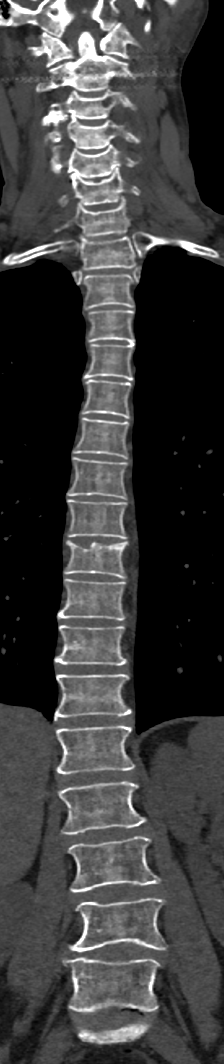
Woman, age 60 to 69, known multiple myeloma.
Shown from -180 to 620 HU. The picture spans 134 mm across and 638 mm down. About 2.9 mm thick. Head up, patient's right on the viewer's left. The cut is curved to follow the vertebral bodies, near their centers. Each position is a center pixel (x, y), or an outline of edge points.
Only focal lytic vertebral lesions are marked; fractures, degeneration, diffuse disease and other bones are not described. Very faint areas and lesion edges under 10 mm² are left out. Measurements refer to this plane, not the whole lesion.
Spine CT, coronal reformat, conventional reconstruction; low-dose technique without contrast.
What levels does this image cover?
The image shows C1 to L5.
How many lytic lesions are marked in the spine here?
14 lytic lesions.
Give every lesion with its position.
7 x 5 mm lytic lesion, at center (106, 101).
6 x 4 mm lytic lesion, at center (109, 131).
6 x 5 mm lytic lesion, at center (114, 181).
10 x 6 mm lytic lesion, at center (121, 246).
9 x 5 mm lytic lesion, at center (123, 367).
5 x 3 mm lytic lesion, at center (92, 484).
6 x 5 mm lytic lesion, at center (87, 634).
5 x 3 mm lytic lesion, at center (66, 706).
10 x 6 mm lytic lesion, at center (68, 739).
8 x 4 mm lytic lesion, at center (86, 865).
17 x 12 mm lytic lesion, at center (129, 869).
9 x 3 mm lytic lesion, at center (108, 937).
6 x 4 mm lytic lesion, at center (130, 921).
12 x 7 mm lytic lesion, at center (138, 976).